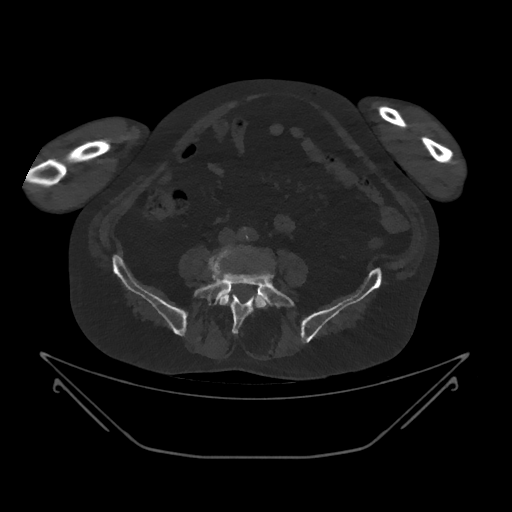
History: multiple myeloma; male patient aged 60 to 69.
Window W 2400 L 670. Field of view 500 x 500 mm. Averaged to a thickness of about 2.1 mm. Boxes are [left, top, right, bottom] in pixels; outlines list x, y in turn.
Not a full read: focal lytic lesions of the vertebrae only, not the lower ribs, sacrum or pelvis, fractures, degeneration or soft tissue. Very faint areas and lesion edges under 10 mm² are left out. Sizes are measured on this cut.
CT, axial slice, full field of view, virtual monoenergetic reconstruction at 40 keV; unenhanced low-dose dual-energy scan.
Lumbar spine.
The slice cuts parts of L4 and L5.
Vertebra: [194, 274, 293, 332].
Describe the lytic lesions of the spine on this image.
No focal lytic lesion is marked on this image.